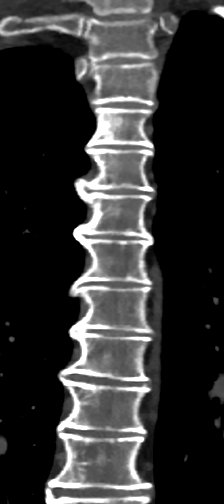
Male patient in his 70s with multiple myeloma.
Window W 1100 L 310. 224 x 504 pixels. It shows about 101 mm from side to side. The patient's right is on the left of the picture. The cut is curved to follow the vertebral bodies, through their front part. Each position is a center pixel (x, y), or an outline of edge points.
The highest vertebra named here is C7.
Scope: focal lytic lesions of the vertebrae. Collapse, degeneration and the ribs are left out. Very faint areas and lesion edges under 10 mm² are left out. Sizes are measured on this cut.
Coronal CT reformat of the spine, virtual monoenergetic reconstruction at 40 keV; low-dose technique without contrast.
The image shows C7 to T11.
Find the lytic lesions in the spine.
- 10 x 5 mm focal lytic lesion, at center (96, 352).
- 7 x 5 mm focal lytic lesion, at center (90, 452).